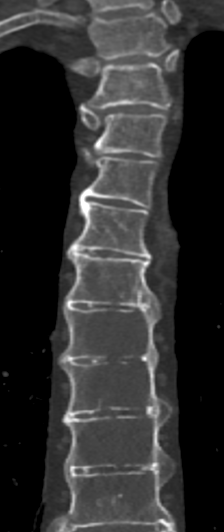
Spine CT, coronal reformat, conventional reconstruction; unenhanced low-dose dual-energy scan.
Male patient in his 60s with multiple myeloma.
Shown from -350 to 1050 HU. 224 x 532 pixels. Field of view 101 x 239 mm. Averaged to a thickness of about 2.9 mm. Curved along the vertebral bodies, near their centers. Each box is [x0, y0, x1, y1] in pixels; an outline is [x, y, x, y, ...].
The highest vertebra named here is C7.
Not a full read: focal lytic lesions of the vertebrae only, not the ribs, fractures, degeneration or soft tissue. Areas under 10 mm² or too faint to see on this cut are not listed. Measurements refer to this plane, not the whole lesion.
The image shows C7 to T10.
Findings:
12 by 8 mm osteolytic lesion, at [131, 170, 147, 196]. Osteolytic lesion, 50 by 30 mm, outline [136, 309, 143, 314, 147, 330, 145, 352, 139, 357, 147, 370, 147, 404, 143, 409, 103, 407, 99, 398, 90, 408, 85, 399, 85, 377, 91, 367, 109, 362, 104, 354, 90, 352, 85, 325, 95, 313, 131, 313]. Osteolytic lesion, 36 by 21 mm, outline [144, 416, 152, 421, 152, 444, 146, 463, 90, 464, 83, 460, 77, 436, 88, 423]. 36 by 20 mm osteolytic lesion, outline [147, 471, 152, 473, 154, 495, 132, 517, 131, 506, 121, 493, 110, 494, 105, 490, 104, 494, 101, 493, 94, 501, 89, 499, 77, 501, 84, 479, 96, 476, 140, 475].
In all, four osteolytic lesions on this image. The largest measures 50 by 30 mm.